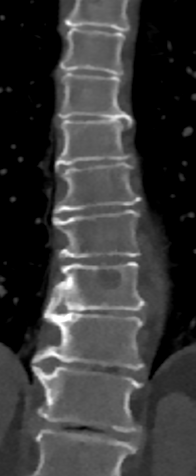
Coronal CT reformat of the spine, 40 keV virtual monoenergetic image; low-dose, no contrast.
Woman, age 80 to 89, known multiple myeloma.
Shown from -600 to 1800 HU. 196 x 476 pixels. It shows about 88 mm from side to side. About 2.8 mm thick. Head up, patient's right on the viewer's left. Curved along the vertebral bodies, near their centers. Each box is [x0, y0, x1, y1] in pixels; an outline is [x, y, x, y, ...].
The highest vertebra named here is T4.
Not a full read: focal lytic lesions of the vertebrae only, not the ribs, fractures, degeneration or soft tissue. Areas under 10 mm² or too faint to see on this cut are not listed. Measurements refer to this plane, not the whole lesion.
Levels shown: T4 to L1.
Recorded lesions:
Partly visible focal lytic lesion, at [80, 0, 91, 19]. Focal lytic lesion, 10 by 8 mm, at [99, 270, 118, 288].
In all, two focal lytic lesions on this image.